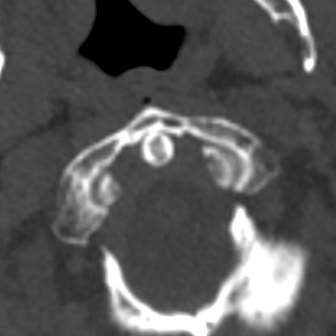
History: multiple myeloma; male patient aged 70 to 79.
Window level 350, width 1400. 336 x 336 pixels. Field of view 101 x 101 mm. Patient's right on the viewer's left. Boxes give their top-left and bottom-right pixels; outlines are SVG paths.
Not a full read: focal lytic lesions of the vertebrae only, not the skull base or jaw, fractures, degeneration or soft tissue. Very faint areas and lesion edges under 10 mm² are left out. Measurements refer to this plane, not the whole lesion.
Axial CT slice, enlarged on the vertebra, standard (polyenergetic) image; low-dose technique without contrast.
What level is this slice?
Levels in the slice: C1 and C2.
The vertebra's cross-section is at x1=53 y1=107 x2=277 y2=243.
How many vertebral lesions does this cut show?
No focal lytic lesion is marked on this image.